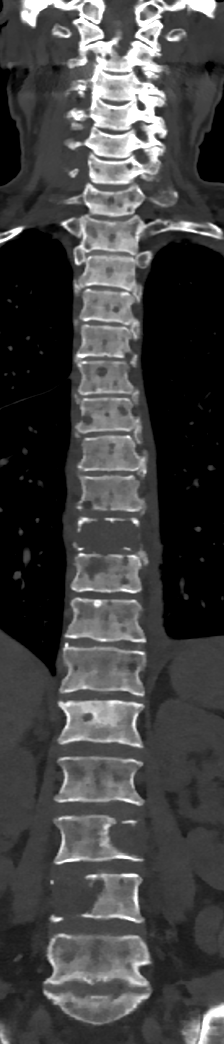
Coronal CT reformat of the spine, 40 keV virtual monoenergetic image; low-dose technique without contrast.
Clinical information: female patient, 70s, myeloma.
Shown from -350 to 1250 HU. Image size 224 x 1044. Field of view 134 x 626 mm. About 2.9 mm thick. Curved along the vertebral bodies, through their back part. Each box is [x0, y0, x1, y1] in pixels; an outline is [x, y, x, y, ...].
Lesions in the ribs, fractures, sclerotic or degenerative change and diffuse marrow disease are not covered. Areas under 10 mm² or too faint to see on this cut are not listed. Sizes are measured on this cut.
Vertebrae in view: C1 to L5.
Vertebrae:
C1: [52, 18, 184, 51]; C2: [68, 38, 166, 71]; C3: [72, 66, 164, 99]; C4: [67, 92, 164, 129]; C5: [66, 123, 165, 156]; C6: [69, 147, 163, 183]; C7: [61, 175, 176, 215]; T1: [81, 215, 142, 253]; T2: [80, 256, 136, 290]; T3: [80, 289, 132, 323]; T4: [77, 325, 129, 356]; T5: [78, 361, 132, 394]; T6: [77, 398, 136, 431]; T7: [78, 436, 141, 471]; T8: [77, 475, 142, 511]; T9: [74, 517, 142, 551]; T10: [72, 553, 141, 592]; T11: [65, 598, 145, 642]; T12: [60, 644, 145, 695]; L1: [58, 701, 144, 746]; L2: [55, 757, 143, 804]; L3: [54, 815, 141, 863]; L4: [50, 874, 144, 922]; L5: [46, 934, 150, 985]
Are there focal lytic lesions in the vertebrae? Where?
9 x 8 mm lytic lesion, at [114, 41, 128, 56]. 8 x 4 mm lytic lesion, at [87, 227, 96, 237]. 7 x 5 mm lytic lesion, at [96, 368, 106, 376]. 7 x 6 mm lytic lesion, at [81, 414, 92, 423]. 7 x 4 mm lytic lesion, at [118, 406, 127, 414]. Lytic lesion, 7 x 5 mm, at [81, 501, 92, 509]. 37 x 19 mm lytic lesion, outline [99, 517, 111, 523, 127, 519, 134, 524, 136, 528, 134, 538, 139, 543, 137, 550, 134, 551, 127, 546, 121, 546, 122, 540, 119, 537, 108, 536, 98, 536, 91, 545, 84, 546, 83, 537, 80, 534, 83, 524, 96, 522]. Lytic lesion, 15 x 11 mm, at [85, 557, 106, 579]. 4 x 4 mm lytic lesion, at [121, 577, 127, 583]. Lytic lesion, 5 x 3 mm, at [123, 557, 127, 564]. 7 x 5 mm lytic lesion, at [128, 661, 136, 671]. Lytic lesion, 7 x 5 mm, at [83, 713, 92, 721]. Lytic lesion, 10 x 6 mm, at [112, 823, 127, 832]. 35 x 21 mm lytic lesion, outline [81, 879, 103, 880, 102, 885, 104, 888, 94, 902, 90, 912, 82, 913, 78, 919, 65, 919, 57, 915, 57, 912, 71, 905, 72, 889, 66, 884]. Lytic lesion, 9 x 6 mm, at [61, 952, 75, 961]. 13 x 6 mm lytic lesion, at [91, 940, 100, 960]. Lytic lesion, 6 x 2 mm, at [118, 953, 127, 956].
Summary: 17 lytic lesions. The largest measures 37 x 19 mm.